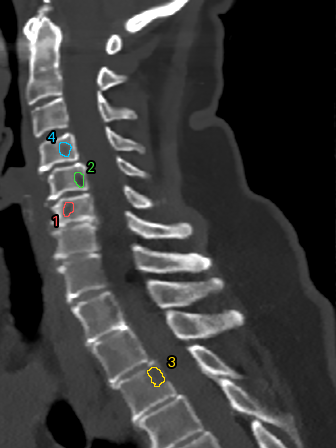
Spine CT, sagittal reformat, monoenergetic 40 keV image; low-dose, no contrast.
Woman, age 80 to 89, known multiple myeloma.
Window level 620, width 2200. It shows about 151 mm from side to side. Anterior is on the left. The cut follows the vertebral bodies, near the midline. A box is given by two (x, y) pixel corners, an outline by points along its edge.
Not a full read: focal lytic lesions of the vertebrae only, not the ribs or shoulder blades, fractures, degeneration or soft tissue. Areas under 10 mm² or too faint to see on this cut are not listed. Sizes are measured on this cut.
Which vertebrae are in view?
Vertebrae in view: C1 to T6.
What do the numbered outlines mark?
1. 6 x 4 mm lytic lesion, at (64, 203)-(72, 215).
2. 6 x 3 mm lytic lesion, at (75, 173)-(82, 186).
3. 8 x 5 mm lytic lesion, at (148, 368)-(163, 385).
4. 6 x 5 mm lytic lesion, at (60, 143)-(70, 155).